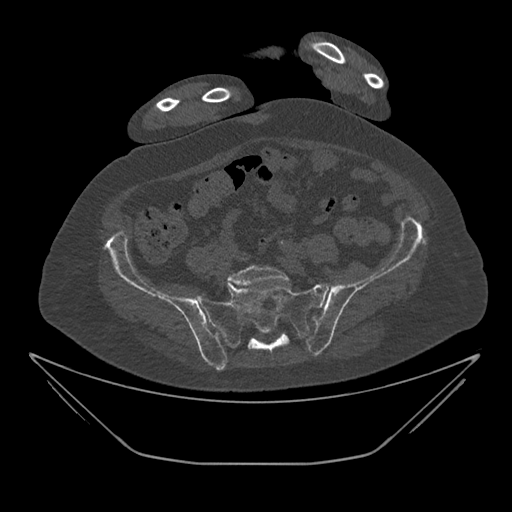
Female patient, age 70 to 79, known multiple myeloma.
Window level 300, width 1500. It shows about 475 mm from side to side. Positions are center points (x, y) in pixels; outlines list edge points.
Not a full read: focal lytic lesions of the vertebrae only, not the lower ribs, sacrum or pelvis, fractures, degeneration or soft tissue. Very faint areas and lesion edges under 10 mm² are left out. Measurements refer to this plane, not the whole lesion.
Transverse CT image of the body, conventional reconstruction; non-contrast, dual-layer spectral CT.
The slice lies in the lumbar spine.
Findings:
No lytic lesion is recorded on this cut.